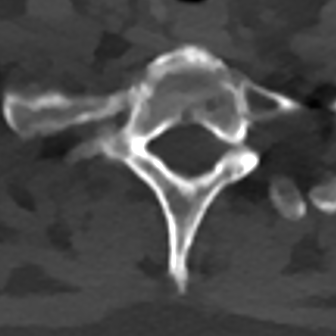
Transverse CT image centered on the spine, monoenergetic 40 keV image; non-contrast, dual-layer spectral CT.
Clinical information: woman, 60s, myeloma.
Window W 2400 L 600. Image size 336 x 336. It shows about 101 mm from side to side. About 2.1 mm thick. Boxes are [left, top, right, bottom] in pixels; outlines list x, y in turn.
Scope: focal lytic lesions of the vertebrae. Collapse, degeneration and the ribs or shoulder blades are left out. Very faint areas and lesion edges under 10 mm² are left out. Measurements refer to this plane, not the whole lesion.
Cervical and thoracic spine.
Levels in the slice: C7, T1 and T2.
Findings:
No focal lytic lesion is marked on this image.